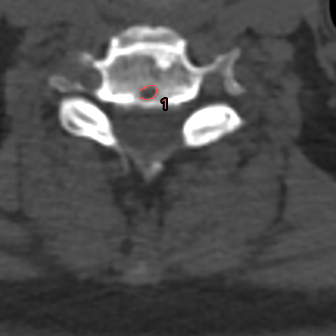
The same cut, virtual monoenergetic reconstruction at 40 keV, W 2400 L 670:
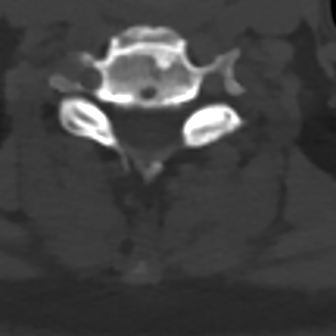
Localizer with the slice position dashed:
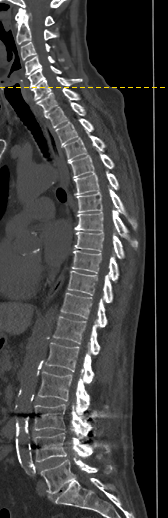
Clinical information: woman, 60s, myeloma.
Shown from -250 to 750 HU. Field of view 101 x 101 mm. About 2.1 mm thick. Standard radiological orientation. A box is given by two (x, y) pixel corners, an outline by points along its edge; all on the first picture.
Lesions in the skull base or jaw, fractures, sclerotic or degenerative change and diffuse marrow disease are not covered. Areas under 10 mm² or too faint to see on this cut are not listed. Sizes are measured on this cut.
Top picture: transverse CT image centered on the spine, conventional image; unenhanced low-dose dual-energy scan.
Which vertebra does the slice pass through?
Levels in the slice: C6 and C7.
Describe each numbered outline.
1. Focal osteolytic lesion, 5 by 4 mm, at (140, 86)-(155, 98).